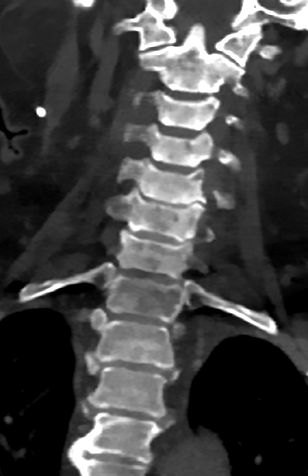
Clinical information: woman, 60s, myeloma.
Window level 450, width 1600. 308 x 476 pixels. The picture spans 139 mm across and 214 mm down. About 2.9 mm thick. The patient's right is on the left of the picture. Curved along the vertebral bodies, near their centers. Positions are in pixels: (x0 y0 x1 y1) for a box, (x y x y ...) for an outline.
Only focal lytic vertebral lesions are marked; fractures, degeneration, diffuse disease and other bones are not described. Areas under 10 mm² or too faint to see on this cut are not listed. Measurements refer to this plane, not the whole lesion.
Coronal CT reformat of the spine, virtual monoenergetic reconstruction at 40 keV; low-dose, no contrast.
Vertebrae in view: C1 to T5.
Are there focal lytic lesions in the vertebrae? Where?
| Label | Size on this cut | Position |
|---|---|---|
| osteolytic lesion | 1.3 x 1.1 cm | (153 290 179 314) |